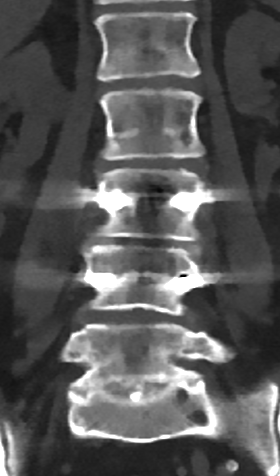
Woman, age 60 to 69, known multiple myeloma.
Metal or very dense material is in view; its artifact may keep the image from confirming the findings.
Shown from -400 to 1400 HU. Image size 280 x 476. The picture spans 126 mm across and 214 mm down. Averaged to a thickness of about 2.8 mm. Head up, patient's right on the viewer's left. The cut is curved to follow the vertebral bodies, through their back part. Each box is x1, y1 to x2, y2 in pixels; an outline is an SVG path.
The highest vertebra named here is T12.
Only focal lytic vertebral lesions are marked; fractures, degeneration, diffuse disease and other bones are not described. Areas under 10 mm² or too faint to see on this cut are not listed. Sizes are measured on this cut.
Coronal reconstruction of a spine CT, 40 keV virtual monoenergetic image; low-dose technique without contrast.
Levels shown: T12 to L5.
Lesions:
6 x 4 mm lytic lesion, at x1=181 y1=130 x2=190 y2=143.
In all, one lytic lesion on this image.